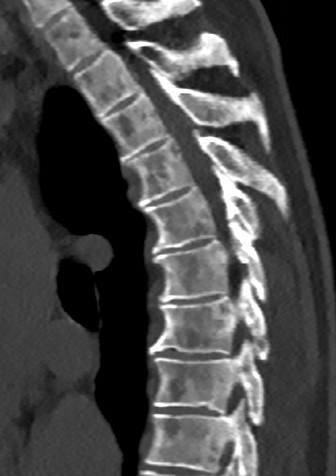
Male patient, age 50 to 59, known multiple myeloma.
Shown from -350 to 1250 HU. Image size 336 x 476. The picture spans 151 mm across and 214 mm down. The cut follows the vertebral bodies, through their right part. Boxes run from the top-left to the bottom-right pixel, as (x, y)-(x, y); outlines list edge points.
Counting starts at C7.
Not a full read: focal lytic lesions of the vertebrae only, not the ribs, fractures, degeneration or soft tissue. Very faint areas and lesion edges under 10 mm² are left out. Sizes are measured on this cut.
Spine CT, sagittal reformat, 40 keV virtual monoenergetic image; non-contrast, dual-layer spectral CT.
The image shows C7 to T10.
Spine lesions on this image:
[{"label": "lytic lesion", "size": "0.9 x 0.4 cm", "location": "(142, 47)-(159, 60)"},
{"label": "lytic lesion", "size": "0.9 x 0.5 cm", "location": "(120, 116)-(131, 135)"},
{"label": "lytic lesion", "size": "1.0 x 0.7 cm", "location": "in 2 parts (size of the first), (146, 154)-(166, 169) and (146, 174)-(160, 193)"},
{"label": "lytic lesion", "size": "0.8 x 0.6 cm", "location": "(186, 330)-(199, 346)"},
{"label": "lytic lesion", "size": "1.0 x 0.6 cm", "location": "(171, 379)-(184, 400)"},
{"label": "lytic lesion", "size": "0.9 x 0.6 cm", "location": "(165, 419)-(178, 437)"}]